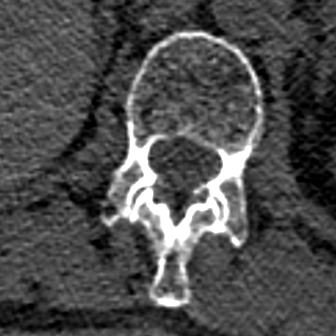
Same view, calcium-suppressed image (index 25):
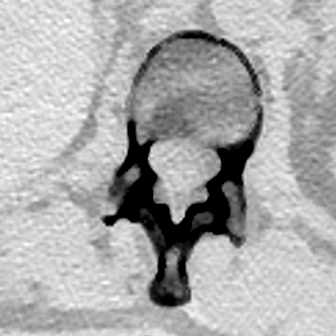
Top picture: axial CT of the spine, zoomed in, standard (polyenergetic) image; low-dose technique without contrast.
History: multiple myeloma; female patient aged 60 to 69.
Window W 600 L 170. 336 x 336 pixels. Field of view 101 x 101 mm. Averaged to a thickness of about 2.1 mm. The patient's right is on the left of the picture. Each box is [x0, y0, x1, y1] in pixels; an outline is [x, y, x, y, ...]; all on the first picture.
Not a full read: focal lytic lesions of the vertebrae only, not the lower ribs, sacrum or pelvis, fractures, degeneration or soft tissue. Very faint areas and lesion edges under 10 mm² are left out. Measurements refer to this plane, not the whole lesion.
Thoracic and lumbar spine.
Vertebra: [101, 30, 262, 244].
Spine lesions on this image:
- Focal lytic lesion, 7 x 4 mm, at [139, 98, 156, 118].
- Focal lytic lesion, 6 x 4 mm, at [230, 72, 248, 84].